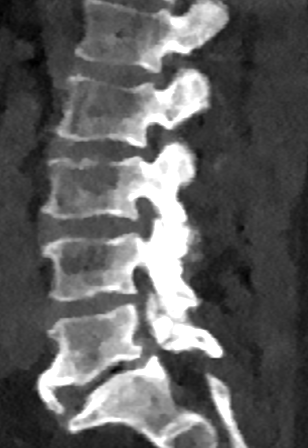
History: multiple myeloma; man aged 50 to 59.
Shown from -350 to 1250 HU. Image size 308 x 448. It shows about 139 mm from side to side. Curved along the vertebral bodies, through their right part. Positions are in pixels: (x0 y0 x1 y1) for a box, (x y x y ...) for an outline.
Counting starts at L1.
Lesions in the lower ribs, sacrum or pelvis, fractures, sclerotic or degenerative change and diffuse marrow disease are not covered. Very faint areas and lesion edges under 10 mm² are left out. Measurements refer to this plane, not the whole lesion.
Spine CT, sagittal reformat, virtual monoenergetic reconstruction at 40 keV; low-dose technique without contrast.
The image shows L1 to L5.
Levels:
L1: (75 0 227 72)
L2: (58 69 208 181)
L3: (42 143 191 258)
L4: (42 219 198 319)
L5: (40 299 221 386)
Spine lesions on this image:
- Focal lytic lesion, 8 by 3 mm, at (71 116 78 132).
- Focal lytic lesion, 22 by 14 mm, at (71 163 117 194).
- Focal lytic lesion, 20 by 10 mm, at (60 253 103 274).